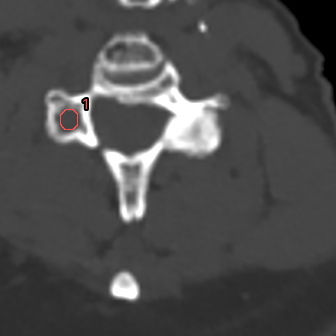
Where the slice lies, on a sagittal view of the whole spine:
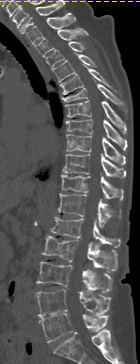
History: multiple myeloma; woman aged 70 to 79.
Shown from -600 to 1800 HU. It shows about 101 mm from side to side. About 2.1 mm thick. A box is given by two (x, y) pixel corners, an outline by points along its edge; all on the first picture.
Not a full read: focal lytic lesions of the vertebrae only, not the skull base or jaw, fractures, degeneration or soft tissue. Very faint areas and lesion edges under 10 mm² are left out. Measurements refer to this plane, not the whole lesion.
Top picture: spine CT, axial close-up, 40 keV virtual monoenergetic image; low-dose technique without contrast.
The slice cuts parts of C4, C5, C6 and C7.
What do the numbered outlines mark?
1. Focal lytic lesion, 6 by 5 mm, at (61, 110)-(76, 128).